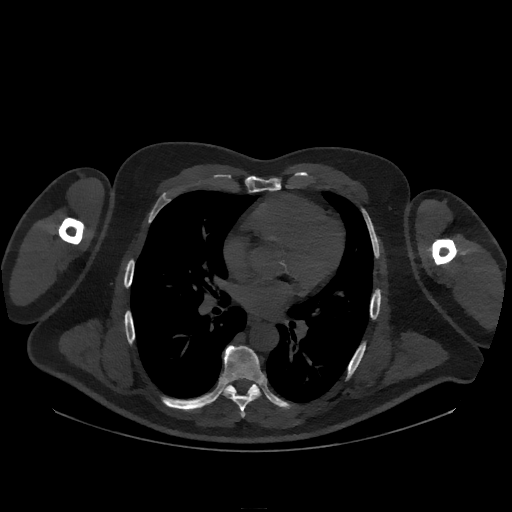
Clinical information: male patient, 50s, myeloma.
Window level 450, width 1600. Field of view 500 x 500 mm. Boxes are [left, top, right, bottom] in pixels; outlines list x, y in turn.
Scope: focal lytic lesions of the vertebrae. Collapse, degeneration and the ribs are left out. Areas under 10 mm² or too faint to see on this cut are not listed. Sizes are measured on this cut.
Axial CT slice of the trunk, virtual monoenergetic reconstruction at 40 keV; unenhanced low-dose dual-energy scan.
The slice lies in the thoracic spine.
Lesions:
No lytic lesion was outlined on this cut.